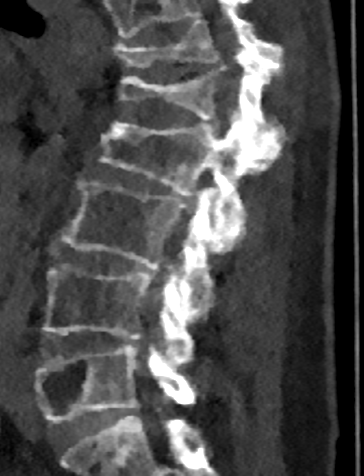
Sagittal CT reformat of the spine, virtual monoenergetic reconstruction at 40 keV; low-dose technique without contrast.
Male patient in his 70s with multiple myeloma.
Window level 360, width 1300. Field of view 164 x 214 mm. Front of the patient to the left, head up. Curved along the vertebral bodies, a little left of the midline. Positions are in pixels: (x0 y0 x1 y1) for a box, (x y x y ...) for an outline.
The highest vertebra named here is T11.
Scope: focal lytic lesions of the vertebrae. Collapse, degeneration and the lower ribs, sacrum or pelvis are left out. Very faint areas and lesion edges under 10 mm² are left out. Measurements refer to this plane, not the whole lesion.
Levels shown: T11 to L5.
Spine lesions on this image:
[{"label": "focal osteolytic lesion", "size": "partly shown", "location": "(133 0 161 18)"},
{"label": "focal osteolytic lesion", "size": "20 mm", "location": "in 2 parts (size of the first), outline (166 146 177 146 179 148 186 147 191 154 195 155 195 160 191 162 187 160 178 161 177 152 170 147 165 159 165 166 160 166 154 160 151 161 151 156 153 154 160 154) and (110 141 137 161)"},
{"label": "focal osteolytic lesion", "size": "30 mm", "location": "in 2 parts (size of the first), outline (118 202 143 203 139 210 144 219 129 220 125 223 129 228 134 229 128 239 136 243 134 245 117 245 91 241 88 237 95 236 96 232 107 230 100 227 94 219 109 216 113 212 121 210) and (88 193 112 213)"},
{"label": "focal osteolytic lesion", "size": "28 mm", "location": "outline (79 360 84 360 86 363 85 378 80 385 82 391 73 403 67 405 68 410 64 414 56 415 53 413 55 409 51 406 42 384 49 373 62 371 68 364 75 364)"}]